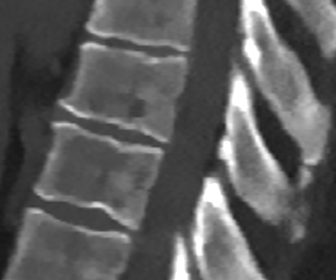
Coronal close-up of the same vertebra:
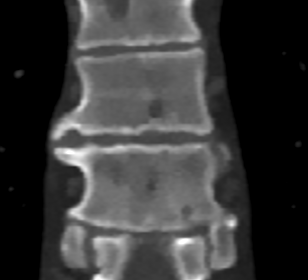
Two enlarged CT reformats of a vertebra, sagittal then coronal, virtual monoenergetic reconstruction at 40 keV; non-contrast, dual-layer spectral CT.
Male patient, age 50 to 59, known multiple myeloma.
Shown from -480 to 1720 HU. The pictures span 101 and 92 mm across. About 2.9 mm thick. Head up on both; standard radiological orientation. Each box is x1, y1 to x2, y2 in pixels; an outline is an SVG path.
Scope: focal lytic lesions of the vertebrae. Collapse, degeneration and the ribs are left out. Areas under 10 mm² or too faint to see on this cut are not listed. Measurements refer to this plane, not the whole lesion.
Thoracic spine.
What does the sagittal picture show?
[{"label": "focal osteolytic lesion", "size": "5 mm", "location": "x1=154 y1=13 x2=169 y2=26"},
{"label": "focal osteolytic lesion", "size": "6 mm", "location": "x1=128 y1=99 x2=144 y2=116"}]
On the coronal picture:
[{"label": "focal osteolytic lesion", "size": "partly visible", "location": "x1=104 y1=0 x2=128 y2=17"},
{"label": "focal osteolytic lesion", "size": "6 mm", "location": "x1=149 y1=100 x2=161 y2=117"}]
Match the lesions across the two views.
The lesion at x1=128 y1=99 x2=144 y2=116 (sagittal) is the one at x1=149 y1=100 x2=161 y2=117 (coronal): 5 mm front to back, 4 mm side to side, 5 mm tall.